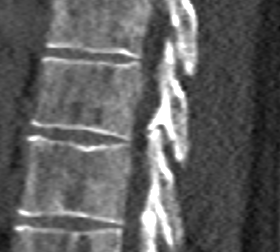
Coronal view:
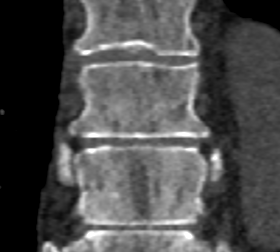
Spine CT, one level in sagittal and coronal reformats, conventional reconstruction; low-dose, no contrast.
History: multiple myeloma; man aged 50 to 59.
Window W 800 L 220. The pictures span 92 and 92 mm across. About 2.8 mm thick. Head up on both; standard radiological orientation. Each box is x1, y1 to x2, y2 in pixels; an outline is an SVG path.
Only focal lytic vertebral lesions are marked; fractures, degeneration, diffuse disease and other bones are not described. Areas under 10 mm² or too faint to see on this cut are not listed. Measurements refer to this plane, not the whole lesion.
The pictures show the thoracic spine.
The pictures are centered on T9. Also in view: T8, T10 and T11.
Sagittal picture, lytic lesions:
[{"label": "lytic lesion", "size": "7 x 4 mm", "location": "x1=69 y1=102 x2=82 y2=123"},
{"label": "lytic lesion", "size": "6 x 3 mm", "location": "x1=92 y1=108 x2=102 y2=123"},
{"label": "lytic lesion", "size": "10 x 7 mm", "location": "x1=64 y1=186 x2=84 y2=210"},
{"label": "lytic lesion", "size": "partly shown", "location": "x1=75 y1=235 x2=88 y2=251"}]
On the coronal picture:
[{"label": "lytic lesion", "size": "6 x 4 mm", "location": "x1=152 y1=69 x2=168 y2=81"},
{"label": "lytic lesion", "size": "5 x 3 mm", "location": "x1=174 y1=106 x2=182 y2=120"},
{"label": "lytic lesion", "size": "18 x 6 mm", "location": "x1=130 y1=165 x2=149 y2=218"}]
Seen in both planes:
Sagittal x1=92 y1=108 x2=102 y2=123 matches coronal x1=174 y1=106 x2=182 y2=120; AP 3 mm, transverse 3 mm, craniocaudal 5 mm.
Sagittal x1=64 y1=186 x2=84 y2=210 matches coronal x1=130 y1=165 x2=149 y2=218; AP 7 mm, transverse 6 mm, craniocaudal 18 mm.